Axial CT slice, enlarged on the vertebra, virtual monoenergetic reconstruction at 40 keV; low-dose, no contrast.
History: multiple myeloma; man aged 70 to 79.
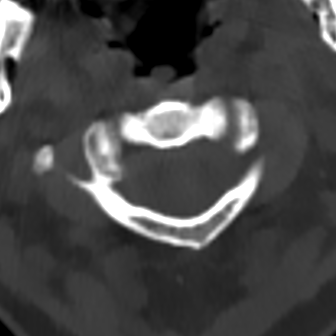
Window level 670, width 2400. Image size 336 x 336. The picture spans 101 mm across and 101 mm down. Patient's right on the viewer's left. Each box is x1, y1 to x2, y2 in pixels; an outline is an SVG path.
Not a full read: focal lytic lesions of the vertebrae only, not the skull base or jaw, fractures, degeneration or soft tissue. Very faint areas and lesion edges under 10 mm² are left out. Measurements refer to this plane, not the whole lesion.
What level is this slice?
The slice cuts parts of C1 and C2.
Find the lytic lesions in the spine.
No lytic lesion is recorded on this cut.